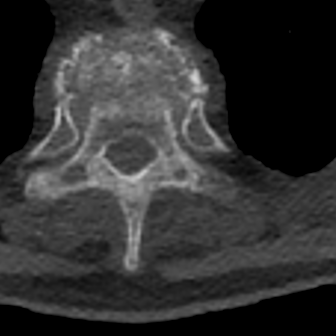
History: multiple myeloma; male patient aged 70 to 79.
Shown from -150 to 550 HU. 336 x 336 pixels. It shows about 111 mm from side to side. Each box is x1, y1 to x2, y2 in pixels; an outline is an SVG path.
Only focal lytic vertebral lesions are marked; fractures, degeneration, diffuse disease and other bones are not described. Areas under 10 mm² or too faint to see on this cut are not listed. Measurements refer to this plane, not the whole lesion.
Spine CT, axial close-up, 120 keV virtual monoenergetic image; non-contrast, dual-layer spectral CT.
The slice lies in the thoracic spine.
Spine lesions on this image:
No lytic lesion is recorded on this cut.